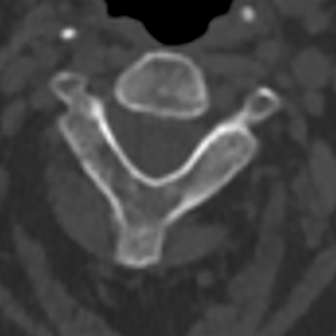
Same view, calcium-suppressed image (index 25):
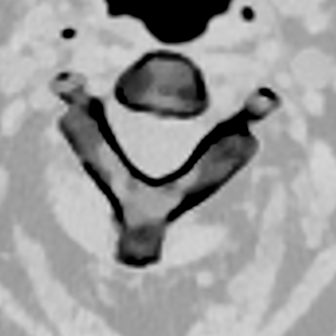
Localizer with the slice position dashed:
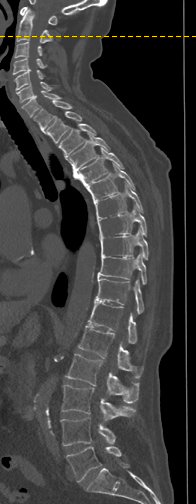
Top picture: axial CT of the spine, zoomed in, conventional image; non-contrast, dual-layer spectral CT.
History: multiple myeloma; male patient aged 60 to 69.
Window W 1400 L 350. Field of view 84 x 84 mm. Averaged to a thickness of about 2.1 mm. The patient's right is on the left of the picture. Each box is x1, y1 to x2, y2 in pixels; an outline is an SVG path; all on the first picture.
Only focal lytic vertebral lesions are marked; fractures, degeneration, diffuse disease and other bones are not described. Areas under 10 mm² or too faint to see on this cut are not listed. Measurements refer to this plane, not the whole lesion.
Level: C2.
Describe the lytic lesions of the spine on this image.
Osteolytic lesion, 10 by 6 mm, outline M145 190L174 198L176 203L165 215L151 216L136 204Z.
In all, one osteolytic lesion on this image.